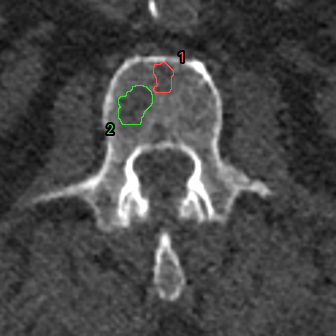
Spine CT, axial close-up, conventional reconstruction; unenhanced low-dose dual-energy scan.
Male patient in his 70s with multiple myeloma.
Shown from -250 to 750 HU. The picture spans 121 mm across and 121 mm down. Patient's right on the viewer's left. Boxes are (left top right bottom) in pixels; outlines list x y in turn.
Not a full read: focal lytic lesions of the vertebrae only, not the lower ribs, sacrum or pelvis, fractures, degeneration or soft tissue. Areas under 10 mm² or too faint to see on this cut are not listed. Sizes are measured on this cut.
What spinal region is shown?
Lumbar spine.
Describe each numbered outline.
1. Osteolytic lesion, 11 x 7 mm, at (154 63 172 91).
2. Osteolytic lesion, 15 x 11 mm, at (119 86 151 123).